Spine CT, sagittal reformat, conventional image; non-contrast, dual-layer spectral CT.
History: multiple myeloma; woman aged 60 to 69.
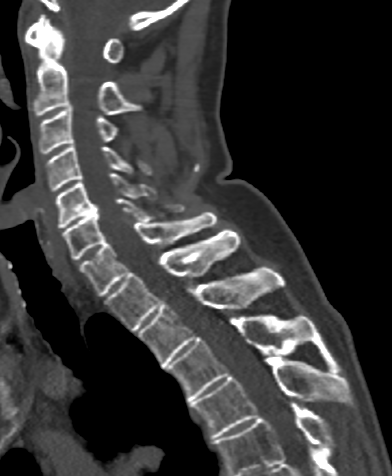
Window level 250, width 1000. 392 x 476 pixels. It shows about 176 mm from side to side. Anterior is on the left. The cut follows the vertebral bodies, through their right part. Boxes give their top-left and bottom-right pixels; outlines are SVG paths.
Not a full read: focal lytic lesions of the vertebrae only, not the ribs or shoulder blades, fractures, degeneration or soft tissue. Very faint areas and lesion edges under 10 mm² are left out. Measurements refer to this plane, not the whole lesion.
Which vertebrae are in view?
Vertebrae in view: C1 to T6.
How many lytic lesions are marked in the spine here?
Five lytic lesions.
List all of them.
0.8 x 0.6 cm lytic lesion, at x1=71 y1=233 x2=83 y2=249.
0.6 x 0.4 cm lytic lesion, at x1=113 y1=297 x2=122 y2=310.
1.6 x 0.8 cm lytic lesion, outline M253 322L278 337V340L275 343H262L250 339L247 335V326Z.
0.6 x 0.3 cm lytic lesion, at x1=220 y1=411 x2=228 y2=422.
1.2 x 0.5 cm lytic lesion, in 2 parts (size of the first), x1=236 y1=455 x2=259 y2=467 and x1=254 y1=432 x2=270 y2=454.